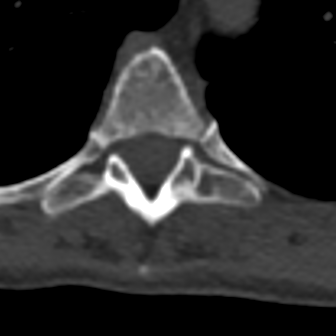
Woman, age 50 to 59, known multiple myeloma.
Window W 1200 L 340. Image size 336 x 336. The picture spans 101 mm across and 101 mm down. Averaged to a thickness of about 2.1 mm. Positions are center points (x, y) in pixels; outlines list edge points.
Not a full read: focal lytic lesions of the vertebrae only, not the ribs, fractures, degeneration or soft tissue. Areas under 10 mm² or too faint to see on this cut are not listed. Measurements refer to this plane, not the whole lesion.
Spine CT, axial close-up, standard (polyenergetic) image; low-dose, no contrast.
Region: thoracic spine.
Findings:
No focal lytic lesion is marked on this image.